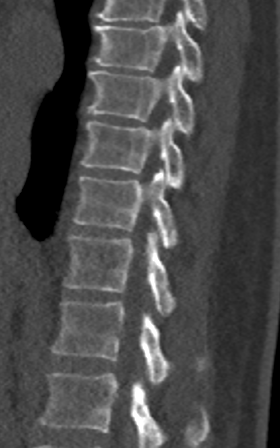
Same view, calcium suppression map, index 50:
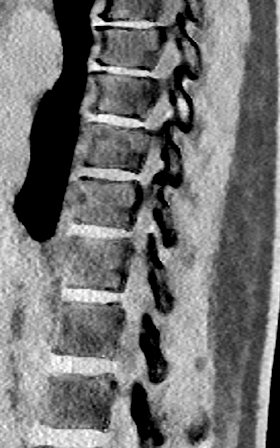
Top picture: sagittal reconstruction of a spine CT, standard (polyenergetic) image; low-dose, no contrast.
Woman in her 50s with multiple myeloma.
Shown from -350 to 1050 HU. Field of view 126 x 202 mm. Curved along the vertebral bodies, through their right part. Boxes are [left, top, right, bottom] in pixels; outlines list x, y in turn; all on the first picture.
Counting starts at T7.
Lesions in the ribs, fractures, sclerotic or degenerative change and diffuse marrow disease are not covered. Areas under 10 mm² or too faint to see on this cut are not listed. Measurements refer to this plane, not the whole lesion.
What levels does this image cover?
Levels shown: T7 to L2.
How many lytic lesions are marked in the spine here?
One lytic lesion.
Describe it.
- 5 mm lytic lesion, at [105, 262, 116, 268].